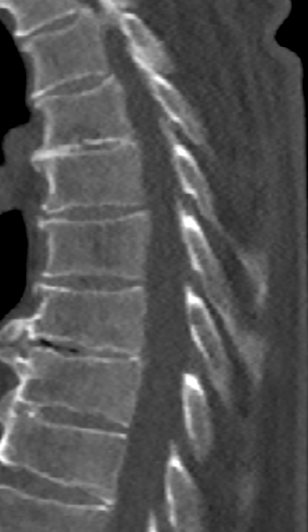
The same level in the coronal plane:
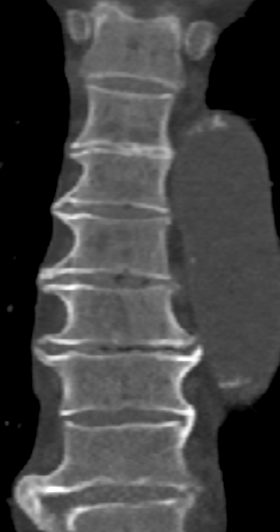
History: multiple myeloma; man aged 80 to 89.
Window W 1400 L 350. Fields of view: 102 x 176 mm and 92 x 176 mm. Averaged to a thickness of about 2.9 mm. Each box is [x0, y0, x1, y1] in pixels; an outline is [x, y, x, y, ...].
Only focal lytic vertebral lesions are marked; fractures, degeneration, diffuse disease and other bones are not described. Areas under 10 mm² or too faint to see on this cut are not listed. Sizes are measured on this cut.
Two enlarged CT reformats of a vertebra, sagittal then coronal, conventional reconstruction; low-dose technique without contrast.
Region: thoracic spine.
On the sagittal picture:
9 mm focal lytic lesion, at [73, 123, 98, 138].
7 mm focal lytic lesion, at [93, 241, 103, 260].
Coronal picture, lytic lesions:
6 mm focal lytic lesion, at [103, 121, 120, 136].
7 mm focal lytic lesion, at [93, 232, 108, 251].
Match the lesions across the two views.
Sagittal [73, 123, 98, 138] matches coronal [103, 121, 120, 136]; AP 8 mm, transverse 6 mm, craniocaudal 5 mm.
The lesion at [93, 241, 103, 260] (sagittal) is the one at [93, 232, 108, 251] (coronal): 3 mm front to back, 5 mm side to side, 6 mm tall.